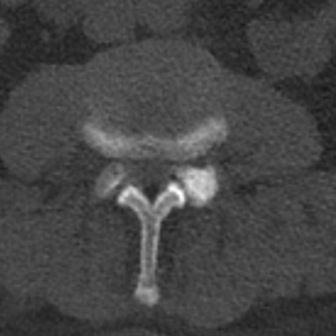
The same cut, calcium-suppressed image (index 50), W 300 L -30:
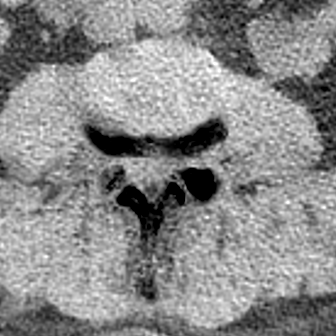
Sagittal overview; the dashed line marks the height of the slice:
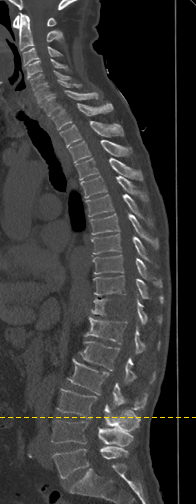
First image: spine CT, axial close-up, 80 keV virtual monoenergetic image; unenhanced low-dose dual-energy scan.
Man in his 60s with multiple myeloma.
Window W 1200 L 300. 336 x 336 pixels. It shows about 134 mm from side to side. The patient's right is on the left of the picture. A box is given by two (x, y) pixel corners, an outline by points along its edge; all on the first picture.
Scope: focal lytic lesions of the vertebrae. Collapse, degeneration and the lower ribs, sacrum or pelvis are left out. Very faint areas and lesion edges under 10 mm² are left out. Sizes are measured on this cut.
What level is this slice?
Levels in the slice: L3 and L4.
The vertebra's cross-section is at (84, 121)-(227, 303).
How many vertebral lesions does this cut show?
No lytic lesion is recorded on this cut.